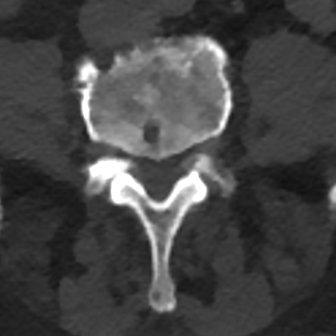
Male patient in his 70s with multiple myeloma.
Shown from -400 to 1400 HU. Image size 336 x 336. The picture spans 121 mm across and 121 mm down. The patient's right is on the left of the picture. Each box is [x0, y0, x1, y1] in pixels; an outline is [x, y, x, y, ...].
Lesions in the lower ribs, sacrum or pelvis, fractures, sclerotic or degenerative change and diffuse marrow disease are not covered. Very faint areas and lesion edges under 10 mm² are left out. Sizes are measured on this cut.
Axial CT of the spine, zoomed in, monoenergetic 40 keV image; unenhanced low-dose dual-energy scan.
The slice lies in the lumbar spine.
Vertebra: [76, 37, 231, 310].
Spine lesions on this image:
| Label | Size on this cut | Position |
|---|---|---|
| osteolytic lesion | 8 by 6 mm | [144, 124, 159, 145] |